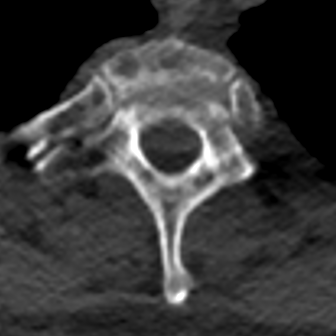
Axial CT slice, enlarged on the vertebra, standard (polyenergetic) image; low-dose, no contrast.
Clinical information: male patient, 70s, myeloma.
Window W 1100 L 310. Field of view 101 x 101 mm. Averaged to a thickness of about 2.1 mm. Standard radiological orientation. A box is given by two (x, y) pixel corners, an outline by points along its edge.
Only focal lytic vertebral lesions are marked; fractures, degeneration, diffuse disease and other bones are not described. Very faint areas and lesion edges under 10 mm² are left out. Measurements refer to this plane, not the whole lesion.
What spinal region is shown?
The slice lies in the thoracic spine.
The slice cuts parts of T1 and T2.
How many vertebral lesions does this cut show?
Two focal lytic lesions.
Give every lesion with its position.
- Focal lytic lesion, 6 x 5 mm, at (118, 56)-(137, 74).
- Focal lytic lesion, 7 x 4 mm, at (161, 53)-(182, 68).